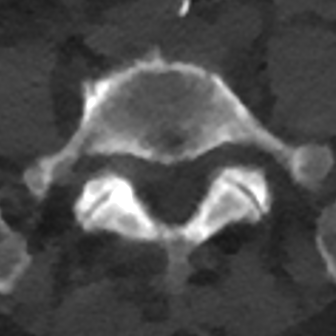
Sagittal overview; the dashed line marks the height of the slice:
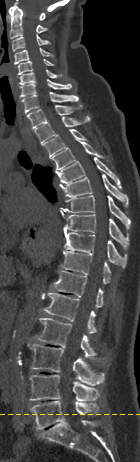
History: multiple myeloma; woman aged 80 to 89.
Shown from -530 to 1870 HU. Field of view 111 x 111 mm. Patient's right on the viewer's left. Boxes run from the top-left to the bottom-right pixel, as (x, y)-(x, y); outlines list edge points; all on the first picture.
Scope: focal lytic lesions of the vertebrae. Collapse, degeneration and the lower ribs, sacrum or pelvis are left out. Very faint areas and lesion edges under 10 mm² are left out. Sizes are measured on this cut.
First image: axial CT of the spine, zoomed in, virtual monoenergetic reconstruction at 40 keV; low-dose technique without contrast.
This is L5.
Vertebra: (41, 53)-(289, 288).
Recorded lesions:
No lytic lesion was outlined on this cut.